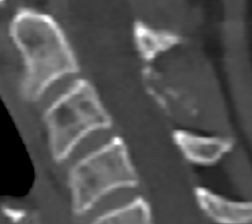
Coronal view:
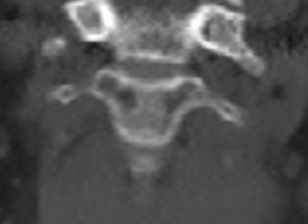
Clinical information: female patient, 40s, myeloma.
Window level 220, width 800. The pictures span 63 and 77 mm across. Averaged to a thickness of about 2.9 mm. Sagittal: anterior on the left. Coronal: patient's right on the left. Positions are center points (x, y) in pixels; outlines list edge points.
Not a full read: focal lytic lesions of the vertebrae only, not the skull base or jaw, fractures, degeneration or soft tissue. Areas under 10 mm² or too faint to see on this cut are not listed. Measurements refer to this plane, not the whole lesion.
Sagittal and coronal CT close-ups of one vertebra, 120 keV virtual monoenergetic image; non-contrast, dual-layer spectral CT.
Cervical spine.
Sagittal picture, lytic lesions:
5 mm focal osteolytic lesion, at center (30, 37). Focal osteolytic lesion, 5 mm, at center (65, 115).
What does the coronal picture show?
Focal osteolytic lesion, 6 mm, at center (125, 99).
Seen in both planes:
The lesion at center (65, 115) (sagittal) is the one at center (125, 99) (coronal): 5 mm front to back, 5 mm side to side, 5 mm tall.